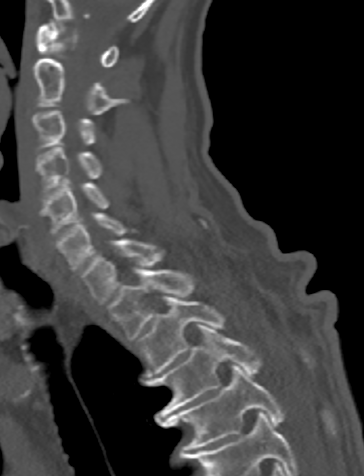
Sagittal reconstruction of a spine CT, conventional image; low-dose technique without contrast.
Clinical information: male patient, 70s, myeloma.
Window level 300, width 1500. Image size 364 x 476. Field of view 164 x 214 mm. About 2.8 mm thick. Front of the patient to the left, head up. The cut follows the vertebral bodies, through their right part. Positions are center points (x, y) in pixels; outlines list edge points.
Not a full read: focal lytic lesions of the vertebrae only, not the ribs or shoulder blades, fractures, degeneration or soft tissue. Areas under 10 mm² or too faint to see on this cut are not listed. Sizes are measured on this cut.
Levels shown: C1 to T5.
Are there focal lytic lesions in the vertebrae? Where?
- 5 mm focal lytic lesion, at center (45, 79).
- 9 mm focal lytic lesion, at center (55, 166).